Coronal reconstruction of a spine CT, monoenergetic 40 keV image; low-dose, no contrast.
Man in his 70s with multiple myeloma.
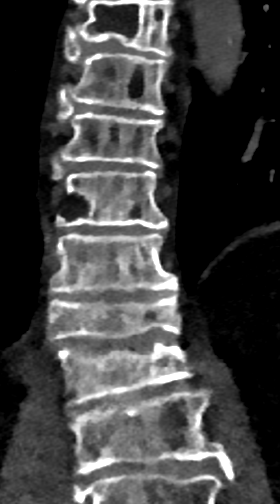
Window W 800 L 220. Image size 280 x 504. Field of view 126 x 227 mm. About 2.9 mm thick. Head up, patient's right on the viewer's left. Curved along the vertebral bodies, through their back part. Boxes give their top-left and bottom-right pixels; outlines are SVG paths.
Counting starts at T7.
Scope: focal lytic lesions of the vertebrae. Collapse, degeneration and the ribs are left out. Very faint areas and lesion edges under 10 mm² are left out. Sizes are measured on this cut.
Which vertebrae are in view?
The image shows T7 to L3.
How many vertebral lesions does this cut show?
13 osteolytic lesions.
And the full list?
- Osteolytic lesion, 27 x 15 mm, seen as 2 separate areas, of which the first was measured, outline M97 5L138 6V22L146 24V26L139 25L138 28L146 30L135 33L133 37H127L114 31L89 34L87 27L96 18L93 10Z and x1=154 y1=9 x2=162 y2=20.
- Osteolytic lesion, 6 x 5 mm, at x1=104 y1=66 x2=116 y2=77.
- Osteolytic lesion, 15 x 8 mm, outline M137 66L142 70V78L144 80V88L139 98L128 96V88L126 85L130 82V78Z.
- Osteolytic lesion, 11 x 6 mm, at x1=85 y1=126 x2=97 y2=150.
- Osteolytic lesion, 10 x 5 mm, seen as 2 separate areas, of which the first was measured, x1=131 y1=128 x2=142 y2=149 and x1=111 y1=128 x2=116 y2=141.
- Osteolytic lesion, 14 x 11 mm, outline M71 194L84 196L88 201L89 209L86 216L68 221L61 215V212L67 206Z.
- Osteolytic lesion, 8 x 5 mm, seen as 2 separate areas, of which the first was measured, x1=129 y1=203 x2=140 y2=218 and x1=135 y1=181 x2=144 y2=196.
- Osteolytic lesion, 6 x 5 mm, at x1=143 y1=310 x2=156 y2=321.
- Osteolytic lesion, 14 x 6 mm, at x1=106 y1=366 x2=136 y2=378.
- Osteolytic lesion, 6 x 4 mm, at x1=157 y1=358 x2=168 y2=366.
- Osteolytic lesion, 15 x 10 mm, outline M88 428L92 430V442H96L102 438L105 439L102 447L99 445L97 446L99 449V456L94 460L90 458L83 443L85 430Z.
- Osteolytic lesion, 23 x 13 mm, outline M179 400L186 402L182 410L184 411L187 424L178 431L179 434H183L186 444L172 450L165 441V438L170 435L166 433L158 423L161 418V413L165 411L168 403Z.
- Osteolytic lesion, partly visible, seen as 3 separate areas, outline M161 484L175 487L176 488L173 491L179 496L183 493L190 495L191 486L203 484L210 485L207 490V500L205 503H176L170 495L165 494Z, x1=144 y1=484 x2=166 y2=502 and x1=102 y1=499 x2=124 y2=503.